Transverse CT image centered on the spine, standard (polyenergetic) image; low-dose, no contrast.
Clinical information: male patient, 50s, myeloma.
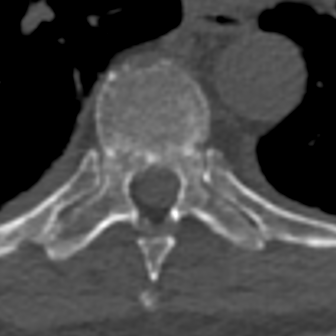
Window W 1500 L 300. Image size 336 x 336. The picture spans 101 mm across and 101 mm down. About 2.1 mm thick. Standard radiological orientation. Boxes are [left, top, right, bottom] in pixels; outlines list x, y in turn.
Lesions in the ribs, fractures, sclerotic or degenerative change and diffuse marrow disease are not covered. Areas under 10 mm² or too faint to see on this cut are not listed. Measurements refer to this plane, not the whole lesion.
The slice lies in the thoracic spine.
The vertebra's cross-section is at [44, 58, 264, 259].
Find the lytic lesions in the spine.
| Label | Size on this cut | Position |
|---|---|---|
| osteolytic lesion | 7 mm | [132, 58, 156, 67] |